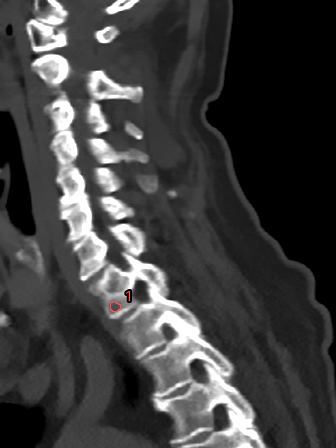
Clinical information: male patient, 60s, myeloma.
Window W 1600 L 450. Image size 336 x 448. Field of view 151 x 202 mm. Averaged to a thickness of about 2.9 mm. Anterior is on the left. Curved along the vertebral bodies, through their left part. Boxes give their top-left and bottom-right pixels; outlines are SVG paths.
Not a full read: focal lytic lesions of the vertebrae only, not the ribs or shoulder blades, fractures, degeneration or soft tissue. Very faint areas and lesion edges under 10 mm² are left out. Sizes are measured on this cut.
Sagittal CT reformat of the spine, monoenergetic 40 keV image; unenhanced low-dose dual-energy scan.
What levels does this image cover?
The image shows C1 to T5.
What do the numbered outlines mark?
1. Focal osteolytic lesion, 4 x 4 mm, at x1=111 y1=302 x2=119 y2=310.